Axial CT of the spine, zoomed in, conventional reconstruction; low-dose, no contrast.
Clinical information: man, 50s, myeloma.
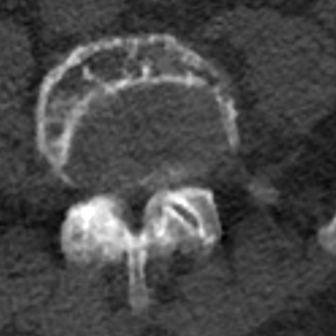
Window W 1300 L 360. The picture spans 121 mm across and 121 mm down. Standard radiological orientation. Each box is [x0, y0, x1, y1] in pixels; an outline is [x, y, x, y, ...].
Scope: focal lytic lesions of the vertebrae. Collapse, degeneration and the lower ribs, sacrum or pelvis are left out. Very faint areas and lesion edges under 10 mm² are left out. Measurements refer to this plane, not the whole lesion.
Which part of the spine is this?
Region: lumbar spine.
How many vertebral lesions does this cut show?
Two focal lytic lesions.
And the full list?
- Focal lytic lesion, 4 by 3 mm, at [51, 126, 60, 135].
- Focal lytic lesion, 14 by 10 mm, seen as 2 separate areas, of which the first was measured, [86, 50, 125, 78] and [57, 66, 87, 92].